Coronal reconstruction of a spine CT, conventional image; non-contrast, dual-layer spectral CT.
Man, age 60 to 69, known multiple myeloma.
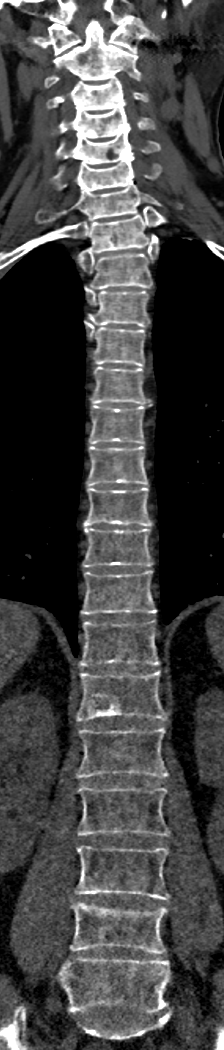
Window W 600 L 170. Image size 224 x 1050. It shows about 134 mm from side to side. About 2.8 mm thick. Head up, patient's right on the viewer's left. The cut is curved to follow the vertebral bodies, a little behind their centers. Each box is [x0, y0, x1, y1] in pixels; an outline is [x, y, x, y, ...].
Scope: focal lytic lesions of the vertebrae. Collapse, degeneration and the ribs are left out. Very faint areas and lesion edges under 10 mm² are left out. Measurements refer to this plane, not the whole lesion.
Levels shown: C1 to L5.
Levels:
C1: [32, 16, 157, 54]; C2: [45, 21, 141, 87]; C3: [46, 76, 147, 109]; C4: [59, 102, 153, 138]; C5: [56, 129, 160, 164]; C6: [52, 156, 160, 191]; C7: [35, 183, 158, 221]; T1: [89, 215, 147, 252]; T2: [92, 254, 152, 288]; T3: [92, 291, 149, 326]; T4: [93, 328, 144, 365]; T5: [91, 367, 146, 402]; T6: [89, 406, 144, 443]; T7: [87, 447, 147, 485]; T8: [84, 488, 151, 525]; T9: [82, 528, 152, 566]; T10: [81, 571, 156, 614]; T11: [79, 621, 158, 666]; T12: [76, 672, 166, 720]; L1: [76, 729, 168, 777]; L2: [78, 787, 169, 834]; L3: [75, 846, 168, 898]; L4: [70, 903, 165, 953]; L5: [59, 959, 169, 1012]
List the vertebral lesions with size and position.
Focal lytic lesion, 15 by 6 mm, at [79, 45, 97, 63]. Focal lytic lesion, 4 by 3 mm, at [113, 113, 119, 119]. 7 by 6 mm focal lytic lesion, at [106, 148, 117, 159]. Focal lytic lesion, 5 by 3 mm, at [129, 191, 135, 197]. Focal lytic lesion, 8 by 4 mm, at [93, 494, 99, 506]. Focal lytic lesion, 6 by 4 mm, at [89, 746, 98, 753]. Focal lytic lesion, 15 by 8 mm, at [87, 807, 100, 829]. Focal lytic lesion, 17 by 6 mm, at [147, 802, 157, 828]. 14 by 6 mm focal lytic lesion, at [86, 854, 98, 875]. Focal lytic lesion, 16 by 6 mm, at [148, 858, 158, 884]. Focal lytic lesion, 13 by 5 mm, at [106, 930, 126, 940]. Focal lytic lesion, 6 by 4 mm, at [74, 967, 81, 975].
In all, twelve focal lytic lesions on this image.